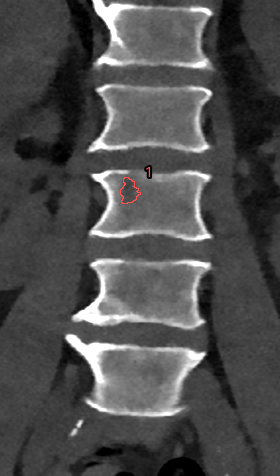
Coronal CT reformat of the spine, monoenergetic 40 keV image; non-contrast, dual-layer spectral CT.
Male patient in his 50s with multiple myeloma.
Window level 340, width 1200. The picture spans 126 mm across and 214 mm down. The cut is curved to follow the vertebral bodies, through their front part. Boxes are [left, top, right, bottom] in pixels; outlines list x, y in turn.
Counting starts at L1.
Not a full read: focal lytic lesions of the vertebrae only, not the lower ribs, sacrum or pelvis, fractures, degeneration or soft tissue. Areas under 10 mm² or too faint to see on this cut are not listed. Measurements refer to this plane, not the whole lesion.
The image shows L1 to L5.
Levels:
L1: [94, 0, 211, 67]
L2: [89, 85, 211, 151]
L3: [90, 170, 210, 240]
L4: [73, 258, 210, 327]
L5: [66, 335, 204, 415]
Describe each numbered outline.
1. 11 by 8 mm lytic lesion, at [121, 178, 139, 202].